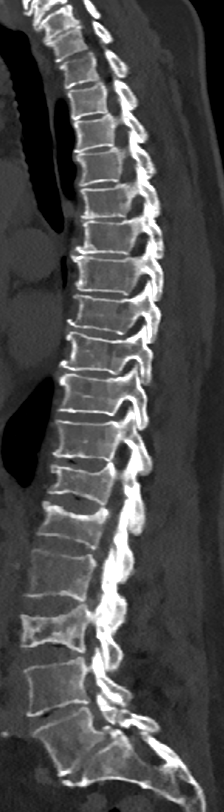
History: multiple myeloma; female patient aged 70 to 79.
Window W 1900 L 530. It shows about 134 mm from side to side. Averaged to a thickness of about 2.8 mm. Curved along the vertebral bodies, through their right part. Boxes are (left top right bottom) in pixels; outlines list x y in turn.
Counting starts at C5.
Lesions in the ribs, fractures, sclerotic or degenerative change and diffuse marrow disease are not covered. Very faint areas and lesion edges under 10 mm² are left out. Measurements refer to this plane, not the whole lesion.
Sagittal reconstruction of a spine CT, virtual monoenergetic reconstruction at 40 keV; non-contrast, dual-layer spectral CT.
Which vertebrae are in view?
Levels shown: C5 to L5.
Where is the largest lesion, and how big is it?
Lytic lesion, 14 x 9 mm, at (91 225 106 248).
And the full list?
Lytic lesion, 14 x 9 mm, at (91 225 106 248).
Lytic lesion, 12 x 5 mm, at (87 263 95 282).
Lytic lesion, 9 x 5 mm, at (116 303 128 312).
Lytic lesion, 7 x 4 mm, at (107 344 113 354).
Lytic lesion, 8 x 4 mm, at (84 381 90 393).
Lytic lesion, 11 x 6 mm, at (35 627 51 639).